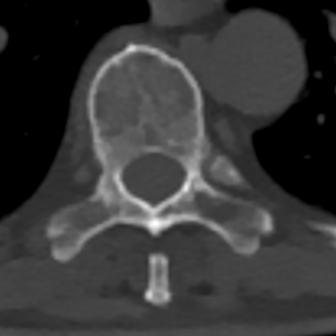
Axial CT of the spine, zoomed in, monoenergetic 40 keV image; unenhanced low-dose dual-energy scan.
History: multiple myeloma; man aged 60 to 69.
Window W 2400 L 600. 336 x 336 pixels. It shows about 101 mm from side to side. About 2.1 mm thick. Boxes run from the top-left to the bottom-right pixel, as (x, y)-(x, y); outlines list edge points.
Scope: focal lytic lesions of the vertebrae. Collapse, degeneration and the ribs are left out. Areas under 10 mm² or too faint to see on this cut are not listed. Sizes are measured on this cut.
The slice lies in the thoracic spine.
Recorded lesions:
[{"label": "osteolytic lesion", "size": "5 x 3 mm", "location": "(145, 127)-(154, 144)"},
{"label": "osteolytic lesion", "size": "9 x 4 mm", "location": "(175, 78)-(190, 106)"}]